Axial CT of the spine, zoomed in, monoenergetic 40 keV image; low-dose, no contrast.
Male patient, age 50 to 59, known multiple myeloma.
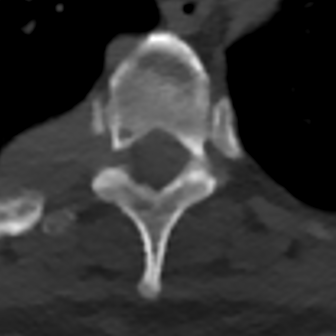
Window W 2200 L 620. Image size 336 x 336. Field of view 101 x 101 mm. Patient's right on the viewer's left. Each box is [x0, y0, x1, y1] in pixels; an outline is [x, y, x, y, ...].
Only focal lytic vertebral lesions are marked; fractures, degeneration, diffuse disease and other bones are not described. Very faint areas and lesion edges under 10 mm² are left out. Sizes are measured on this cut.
The slice lies in the thoracic spine.
Findings:
No lytic lesion was outlined on this cut.